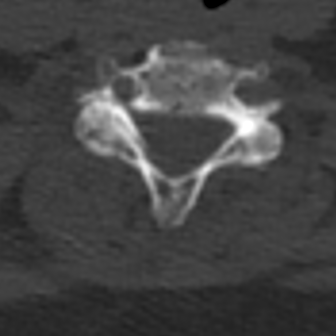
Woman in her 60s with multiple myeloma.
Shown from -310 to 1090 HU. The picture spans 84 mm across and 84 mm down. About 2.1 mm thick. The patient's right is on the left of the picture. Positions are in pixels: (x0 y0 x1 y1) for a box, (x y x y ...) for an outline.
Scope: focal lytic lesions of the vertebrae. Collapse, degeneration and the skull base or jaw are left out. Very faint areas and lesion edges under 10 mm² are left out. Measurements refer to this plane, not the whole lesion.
Axial CT of the spine, zoomed in, monoenergetic 80 keV image; low-dose, no contrast.
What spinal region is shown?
Cervical spine.
The slice cuts parts of C5 and C6.
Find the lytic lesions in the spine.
No lytic lesion is recorded on this cut.